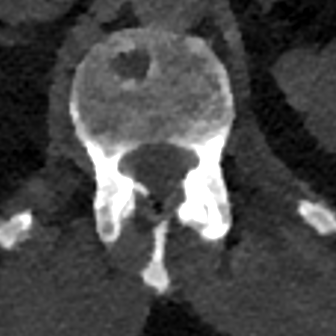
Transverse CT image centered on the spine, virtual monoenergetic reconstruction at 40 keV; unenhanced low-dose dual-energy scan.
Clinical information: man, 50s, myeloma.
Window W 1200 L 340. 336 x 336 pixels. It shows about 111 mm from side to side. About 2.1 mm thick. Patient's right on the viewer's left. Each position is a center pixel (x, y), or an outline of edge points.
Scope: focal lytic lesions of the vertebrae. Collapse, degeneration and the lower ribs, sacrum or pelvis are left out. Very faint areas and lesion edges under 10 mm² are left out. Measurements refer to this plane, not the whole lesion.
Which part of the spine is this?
Region: thoracic and lumbar spine.
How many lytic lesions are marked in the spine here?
One lytic lesion.
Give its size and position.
- 1.4 x 1.1 cm lytic lesion, at center (128, 65).